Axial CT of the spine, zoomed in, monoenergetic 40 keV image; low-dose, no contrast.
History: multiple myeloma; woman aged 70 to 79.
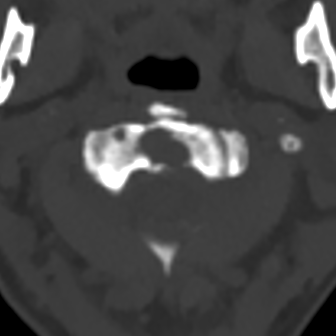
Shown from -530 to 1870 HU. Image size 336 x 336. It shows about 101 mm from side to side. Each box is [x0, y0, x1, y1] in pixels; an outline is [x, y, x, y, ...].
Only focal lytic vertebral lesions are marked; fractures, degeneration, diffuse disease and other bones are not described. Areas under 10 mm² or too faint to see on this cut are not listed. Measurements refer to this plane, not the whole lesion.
Levels in the slice: C1 and C2.
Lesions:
Focal osteolytic lesion, 16 mm, at [138, 128, 189, 166].